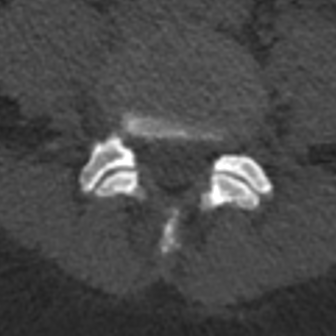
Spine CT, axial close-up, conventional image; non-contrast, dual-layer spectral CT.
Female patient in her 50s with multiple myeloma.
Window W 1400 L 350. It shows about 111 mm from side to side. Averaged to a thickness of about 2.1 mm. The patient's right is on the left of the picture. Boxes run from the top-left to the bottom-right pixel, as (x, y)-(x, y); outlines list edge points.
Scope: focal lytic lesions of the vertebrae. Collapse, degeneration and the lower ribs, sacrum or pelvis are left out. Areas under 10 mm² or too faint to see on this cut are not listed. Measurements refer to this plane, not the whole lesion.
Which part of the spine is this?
Region: lumbar spine.
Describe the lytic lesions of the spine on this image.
No lytic lesion is recorded on this cut.